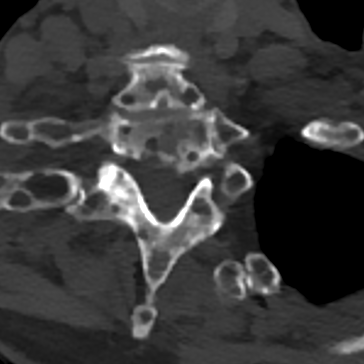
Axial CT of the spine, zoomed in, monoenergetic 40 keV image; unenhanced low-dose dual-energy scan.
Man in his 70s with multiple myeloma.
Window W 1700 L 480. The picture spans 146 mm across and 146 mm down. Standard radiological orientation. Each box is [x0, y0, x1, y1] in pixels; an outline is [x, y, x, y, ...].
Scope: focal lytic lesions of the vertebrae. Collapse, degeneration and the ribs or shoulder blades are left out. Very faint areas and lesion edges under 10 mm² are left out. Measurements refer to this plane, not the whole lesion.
Cervical and thoracic spine.
Levels in the slice: C6, C7, T1, T2 and T3.
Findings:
[{"label": "lytic lesion", "size": "6 x 4 mm", "location": "[121, 95, 135, 104]"},
{"label": "lytic lesion", "size": "9 x 5 mm", "location": "[145, 78, 166, 92]"},
{"label": "lytic lesion", "size": "7 x 6 mm", "location": "[180, 88, 197, 104]"},
{"label": "lytic lesion", "size": "6 x 5 mm", "location": "[145, 137, 158, 150]"},
{"label": "lytic lesion", "size": "6 x 3 mm", "location": "[194, 205, 208, 213]"}]